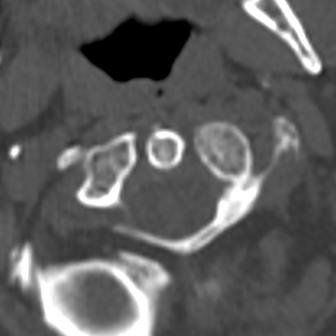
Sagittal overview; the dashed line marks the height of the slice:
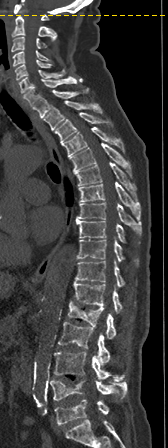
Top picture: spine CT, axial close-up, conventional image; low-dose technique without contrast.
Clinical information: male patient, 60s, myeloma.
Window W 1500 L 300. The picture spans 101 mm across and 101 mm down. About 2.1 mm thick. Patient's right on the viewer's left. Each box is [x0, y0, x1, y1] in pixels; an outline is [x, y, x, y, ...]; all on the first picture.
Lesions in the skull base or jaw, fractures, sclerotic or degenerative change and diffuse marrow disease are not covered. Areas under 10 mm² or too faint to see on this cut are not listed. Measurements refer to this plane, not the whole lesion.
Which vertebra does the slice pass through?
The slice cuts parts of C1 and C2.
The vertebra's cross-section is at [58, 116, 297, 252].
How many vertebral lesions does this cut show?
No lytic lesion was outlined on this cut.